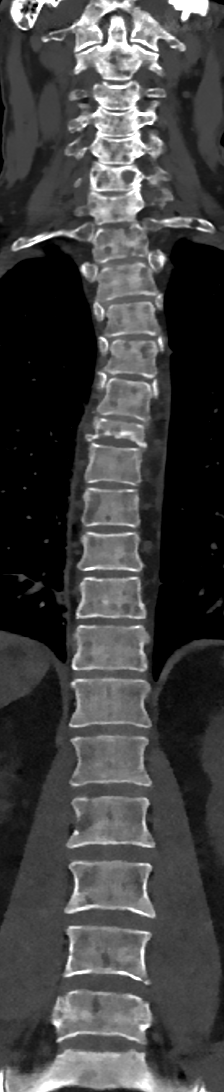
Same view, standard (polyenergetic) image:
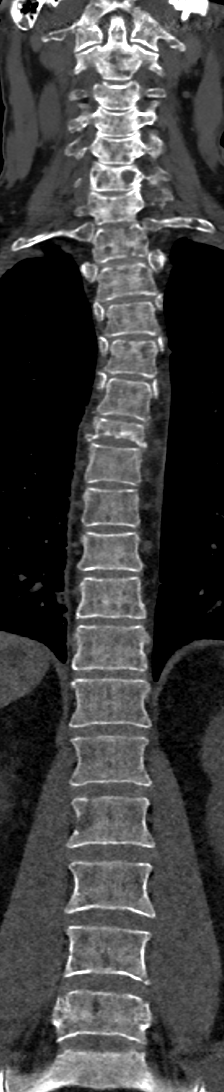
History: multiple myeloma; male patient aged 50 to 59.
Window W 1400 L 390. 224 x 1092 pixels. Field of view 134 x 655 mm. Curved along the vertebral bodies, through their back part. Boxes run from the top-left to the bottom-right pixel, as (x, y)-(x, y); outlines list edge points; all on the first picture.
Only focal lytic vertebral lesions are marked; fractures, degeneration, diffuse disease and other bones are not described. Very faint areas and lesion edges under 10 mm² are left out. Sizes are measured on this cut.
Top picture: spine CT, coronal reformat, virtual monoenergetic reconstruction at 40 keV; low-dose, no contrast.
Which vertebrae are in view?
Levels shown: C1 to L5.
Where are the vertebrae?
C1: (43, 13)-(185, 50)
C2: (74, 17)-(162, 80)
C3: (69, 81)-(166, 109)
C4: (68, 102)-(157, 135)
C5: (64, 133)-(162, 163)
C6: (74, 163)-(169, 191)
C7: (75, 181)-(172, 224)
T1: (92, 223)-(148, 262)
T2: (97, 263)-(157, 301)
T3: (105, 302)-(159, 336)
T4: (105, 340)-(157, 377)
T5: (97, 378)-(151, 420)
T6: (87, 418)-(146, 445)
T7: (85, 444)-(141, 484)
T8: (82, 488)-(140, 525)
T9: (77, 532)-(142, 570)
T10: (75, 577)-(146, 617)
T11: (71, 625)-(148, 671)
T12: (69, 679)-(151, 727)
L1: (69, 735)-(151, 785)
L2: (66, 796)-(154, 846)
L3: (64, 861)-(154, 916)
L4: (64, 926)-(151, 983)
L5: (51, 990)-(151, 1042)
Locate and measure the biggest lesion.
Osteolytic lesion, 18 x 7 mm, at (85, 495)-(100, 521).
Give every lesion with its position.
- Osteolytic lesion, 16 x 7 mm, at (110, 53)-(129, 74).
- Osteolytic lesion, 5 x 3 mm, at (123, 155)-(128, 160).
- Osteolytic lesion, 9 x 8 mm, seen as 2 separate areas, of which the first was measured, (122, 171)-(134, 183) and (97, 172)-(108, 186).
- Osteolytic lesion, 6 x 4 mm, at (124, 228)-(130, 236).
- Osteolytic lesion, 7 x 5 mm, seen as 2 separate areas, of which the first was measured, (143, 280)-(152, 289) and (140, 269)-(147, 278).
- Osteolytic lesion, 12 x 7 mm, at (106, 319)-(122, 332).
- Osteolytic lesion, 9 x 6 mm, at (140, 344)-(149, 357).
- Osteolytic lesion, 18 x 7 mm, at (85, 495)-(100, 521).
- Osteolytic lesion, 6 x 5 mm, at (123, 604)-(130, 612).
- Osteolytic lesion, 5 x 4 mm, at (84, 642)-(91, 648).
- Osteolytic lesion, 12 x 8 mm, at (77, 814)-(92, 831).
- Osteolytic lesion, 4 x 3 mm, at (106, 813)-(112, 818).
- Osteolytic lesion, 9 x 6 mm, at (81, 872)-(91, 885).
- Osteolytic lesion, 16 x 5 mm, seen as 2 separate areas, of which the first was measured, (134, 869)-(141, 895) and (122, 883)-(126, 891).
- Osteolytic lesion, 6 x 4 mm, at (79, 934)-(87, 940).
- Osteolytic lesion, 9 x 5 mm, at (102, 952)-(110, 967).
- Osteolytic lesion, 10 x 5 mm, at (93, 996)-(100, 1012).